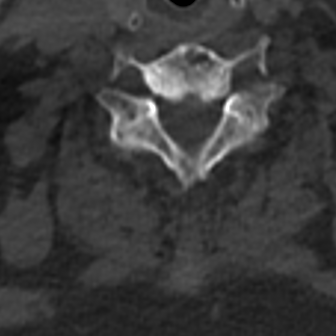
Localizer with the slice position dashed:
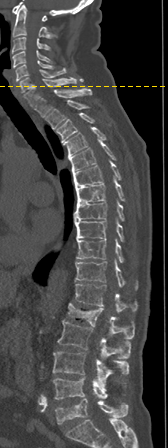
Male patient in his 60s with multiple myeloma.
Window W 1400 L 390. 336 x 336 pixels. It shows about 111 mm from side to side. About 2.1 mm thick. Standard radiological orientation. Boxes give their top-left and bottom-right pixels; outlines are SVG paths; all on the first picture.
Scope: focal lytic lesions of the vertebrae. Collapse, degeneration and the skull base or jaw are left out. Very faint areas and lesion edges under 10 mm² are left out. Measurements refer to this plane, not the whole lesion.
Top picture: transverse CT image centered on the spine, conventional reconstruction; unenhanced low-dose dual-energy scan.
Levels in the slice: C6 and C7.
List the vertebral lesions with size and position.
Lytic lesion, 10 by 4 mm, at x1=185 y1=52 x2=213 y2=65.
In all, one lytic lesion on this image.